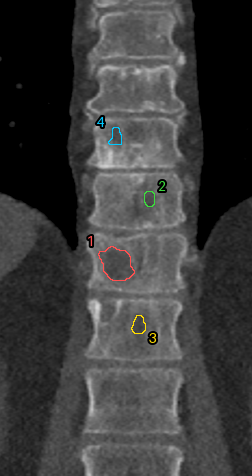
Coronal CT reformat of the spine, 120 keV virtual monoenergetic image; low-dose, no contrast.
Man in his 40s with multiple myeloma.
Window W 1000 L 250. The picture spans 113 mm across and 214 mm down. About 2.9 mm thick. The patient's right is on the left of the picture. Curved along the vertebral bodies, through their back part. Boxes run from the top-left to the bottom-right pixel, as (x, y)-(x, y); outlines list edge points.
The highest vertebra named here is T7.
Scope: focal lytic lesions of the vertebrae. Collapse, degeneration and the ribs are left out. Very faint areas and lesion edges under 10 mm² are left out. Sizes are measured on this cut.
Vertebrae in view: T7 to L3.
Levels:
T7: (93, 0)-(174, 6); T8: (93, 11)-(177, 59); T9: (87, 64)-(183, 113); T10: (89, 118)-(181, 168); T11: (89, 173)-(185, 229); T12: (87, 233)-(188, 293); L1: (85, 299)-(183, 361); L2: (85, 368)-(183, 434); L3: (80, 443)-(183, 475)
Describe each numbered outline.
1. 18 x 13 mm focal osteolytic lesion, outline (111, 247) (119, 251) (124, 251) (129, 257) (129, 266) (133, 272) (124, 279) (113, 279) (104, 270) (104, 263) (99, 254).
2. 6 x 4 mm focal osteolytic lesion, at (145, 192)-(153, 205).
3. 8 x 6 mm focal osteolytic lesion, at (132, 316)-(144, 332).
4. 8 x 5 mm focal osteolytic lesion, at (109, 128)-(120, 143).